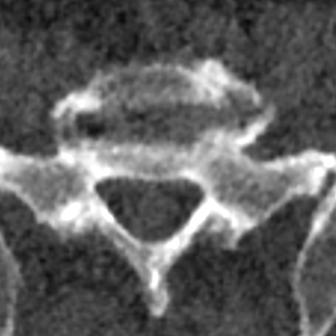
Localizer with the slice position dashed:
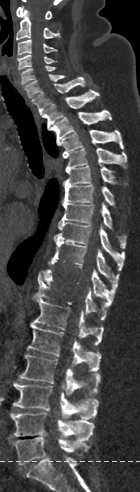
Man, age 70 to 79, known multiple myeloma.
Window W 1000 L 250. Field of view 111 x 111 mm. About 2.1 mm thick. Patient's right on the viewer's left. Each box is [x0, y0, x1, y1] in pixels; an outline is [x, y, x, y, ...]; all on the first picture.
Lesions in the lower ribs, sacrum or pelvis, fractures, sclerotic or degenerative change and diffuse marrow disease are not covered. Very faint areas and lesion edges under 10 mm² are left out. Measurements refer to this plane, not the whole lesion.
First image: axial CT slice, enlarged on the vertebra, conventional reconstruction; low-dose, no contrast.
This is L5.
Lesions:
No lytic lesion was outlined on this cut.